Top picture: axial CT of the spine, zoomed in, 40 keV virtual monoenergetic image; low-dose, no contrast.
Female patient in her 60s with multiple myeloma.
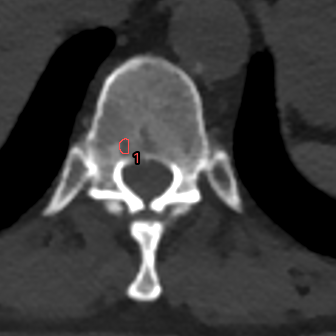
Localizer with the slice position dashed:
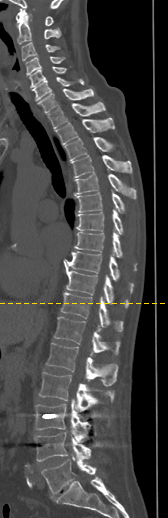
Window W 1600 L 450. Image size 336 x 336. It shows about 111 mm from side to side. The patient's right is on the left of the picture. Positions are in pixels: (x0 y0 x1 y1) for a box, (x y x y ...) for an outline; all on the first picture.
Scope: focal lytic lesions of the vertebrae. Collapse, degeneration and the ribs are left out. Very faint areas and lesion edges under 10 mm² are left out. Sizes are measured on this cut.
The slice cuts parts of T10 and T11.
Vertebra: (86 57 210 211).
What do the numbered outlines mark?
1. 4 mm osteolytic lesion, at (120 139 127 152).